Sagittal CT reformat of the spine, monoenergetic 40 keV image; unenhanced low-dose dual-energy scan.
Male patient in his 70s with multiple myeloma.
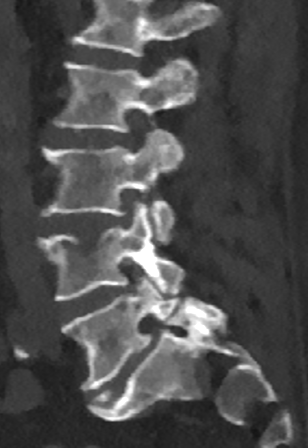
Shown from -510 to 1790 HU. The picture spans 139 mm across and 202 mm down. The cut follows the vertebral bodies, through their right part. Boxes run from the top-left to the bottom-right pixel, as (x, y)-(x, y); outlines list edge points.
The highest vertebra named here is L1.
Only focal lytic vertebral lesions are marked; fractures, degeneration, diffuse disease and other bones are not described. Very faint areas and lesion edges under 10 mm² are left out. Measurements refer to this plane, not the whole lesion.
The image shows L1 to L5.
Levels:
L1: (72, 0)-(219, 56)
L2: (55, 58)-(197, 149)
L3: (42, 130)-(182, 242)
L4: (38, 203)-(182, 300)
L5: (62, 279)-(225, 389)
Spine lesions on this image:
| Finding | Size | Location |
|---|---|---|
| osteolytic lesion | 15 x 7 mm | (62, 241)-(95, 256) |
| osteolytic lesion | 5 x 4 mm | (70, 328)-(80, 336) |
| osteolytic lesion | 9 x 7 mm | (98, 333)-(117, 351) |
| osteolytic lesion | 5 x 4 mm | (116, 301)-(126, 309) |